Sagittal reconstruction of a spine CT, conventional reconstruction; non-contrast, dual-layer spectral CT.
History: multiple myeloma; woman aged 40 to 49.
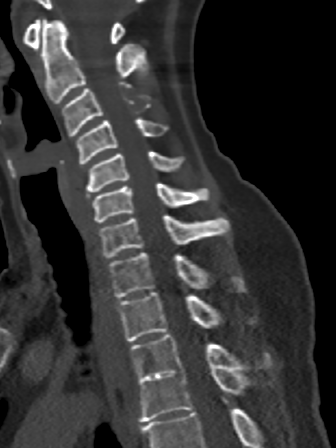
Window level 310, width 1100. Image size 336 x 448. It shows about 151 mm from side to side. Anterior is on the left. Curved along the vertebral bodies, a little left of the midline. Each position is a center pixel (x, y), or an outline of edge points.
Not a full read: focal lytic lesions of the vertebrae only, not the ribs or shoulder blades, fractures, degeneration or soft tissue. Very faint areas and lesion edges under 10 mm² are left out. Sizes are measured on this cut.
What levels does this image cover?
The image shows C1 to T5.
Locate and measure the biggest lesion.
11 x 5 mm focal osteolytic lesion, at center (148, 361).
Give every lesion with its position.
- 6 x 5 mm focal osteolytic lesion, at center (56, 71).
- 6 x 3 mm focal osteolytic lesion, at center (91, 107).
- 5 x 3 mm focal osteolytic lesion, at center (117, 239).
- 5 x 2 mm focal osteolytic lesion, at center (133, 241).
- 11 x 5 mm focal osteolytic lesion, at center (148, 361).
- 6 x 3 mm focal osteolytic lesion, at center (173, 365).